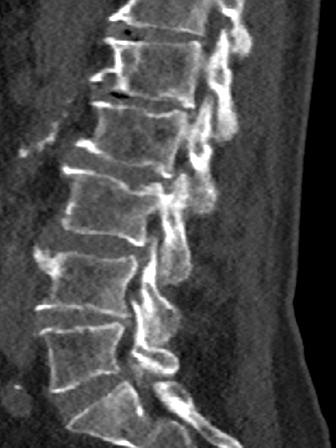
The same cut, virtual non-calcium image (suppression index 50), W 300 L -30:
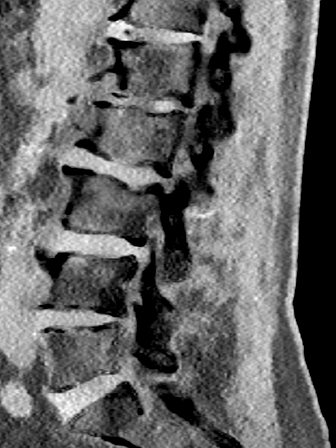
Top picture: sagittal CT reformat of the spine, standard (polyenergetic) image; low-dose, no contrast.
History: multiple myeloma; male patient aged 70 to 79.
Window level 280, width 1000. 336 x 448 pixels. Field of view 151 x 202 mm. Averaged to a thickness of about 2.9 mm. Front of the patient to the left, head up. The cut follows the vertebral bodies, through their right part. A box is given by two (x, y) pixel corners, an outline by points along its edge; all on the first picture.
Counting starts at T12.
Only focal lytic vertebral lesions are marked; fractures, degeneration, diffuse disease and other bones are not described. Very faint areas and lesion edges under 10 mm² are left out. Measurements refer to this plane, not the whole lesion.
Vertebrae in view: T12 to L5.
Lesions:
| Label | Size on this cut | Position |
|---|---|---|
| osteolytic lesion | 11 by 5 mm | (173, 57)-(183, 81) |
| osteolytic lesion | 11 by 6 mm, mean about 10 HU | (125, 133)-(139, 156) |
| osteolytic lesion | 8 by 5 mm | in 2 parts (size of the first), (121, 199)-(135, 212) and (99, 191)-(111, 201) |